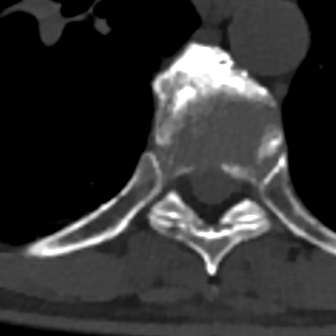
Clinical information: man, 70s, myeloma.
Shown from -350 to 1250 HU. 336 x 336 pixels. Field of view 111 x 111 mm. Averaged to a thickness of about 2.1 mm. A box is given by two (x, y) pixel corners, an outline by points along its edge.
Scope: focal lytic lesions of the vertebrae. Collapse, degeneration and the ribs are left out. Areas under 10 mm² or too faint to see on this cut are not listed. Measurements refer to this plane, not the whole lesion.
Transverse CT image centered on the spine, 40 keV virtual monoenergetic image; low-dose technique without contrast.
The slice lies in the thoracic spine.
The slice cuts parts of T8 and T9.
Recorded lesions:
No lytic lesion is recorded on this cut.